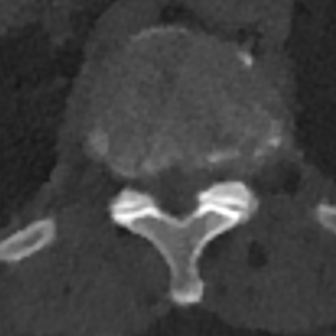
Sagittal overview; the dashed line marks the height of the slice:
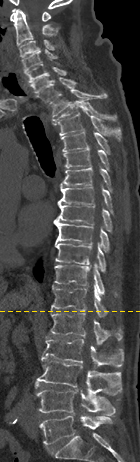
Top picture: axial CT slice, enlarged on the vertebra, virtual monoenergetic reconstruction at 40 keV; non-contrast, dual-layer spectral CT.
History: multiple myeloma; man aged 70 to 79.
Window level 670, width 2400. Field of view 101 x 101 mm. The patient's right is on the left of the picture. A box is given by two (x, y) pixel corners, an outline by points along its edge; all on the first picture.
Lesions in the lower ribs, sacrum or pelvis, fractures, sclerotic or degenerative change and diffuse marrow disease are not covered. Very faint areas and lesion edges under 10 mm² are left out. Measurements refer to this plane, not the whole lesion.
The slice cuts parts of T12 and L1.
Findings:
No lytic lesion was outlined on this cut.